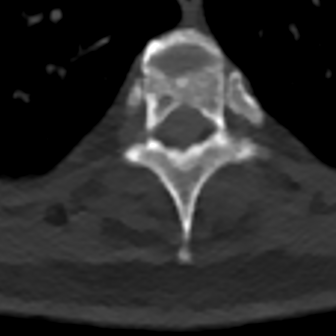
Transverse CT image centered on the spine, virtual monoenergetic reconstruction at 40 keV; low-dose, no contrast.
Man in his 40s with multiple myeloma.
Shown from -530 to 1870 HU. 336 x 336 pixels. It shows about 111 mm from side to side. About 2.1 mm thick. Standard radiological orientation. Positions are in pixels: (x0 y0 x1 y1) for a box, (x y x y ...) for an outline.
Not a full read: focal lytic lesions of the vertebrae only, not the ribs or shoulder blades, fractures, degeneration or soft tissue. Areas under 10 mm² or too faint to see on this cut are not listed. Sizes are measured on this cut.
The slice lies in the thoracic spine.
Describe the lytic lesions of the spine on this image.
5 x 3 mm focal lytic lesion, at (159 96 169 110).
Total: one focal lytic lesion.